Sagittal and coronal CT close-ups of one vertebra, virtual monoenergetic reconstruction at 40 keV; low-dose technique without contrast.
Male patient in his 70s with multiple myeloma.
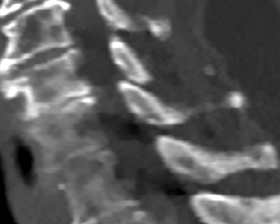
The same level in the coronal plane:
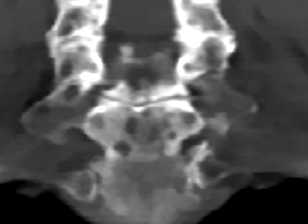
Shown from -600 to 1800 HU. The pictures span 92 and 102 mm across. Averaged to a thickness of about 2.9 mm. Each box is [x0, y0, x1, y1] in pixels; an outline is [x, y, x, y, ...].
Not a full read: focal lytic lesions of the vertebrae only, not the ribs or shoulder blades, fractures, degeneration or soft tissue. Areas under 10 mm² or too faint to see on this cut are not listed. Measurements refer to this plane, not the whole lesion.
Cervical and thoracic spine.
The pictures are centered on C7. Also in view: C4, C5, C6, T1 and T2.
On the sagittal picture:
Focal osteolytic lesion, 16 x 7 mm, outline [41, 10, 49, 11, 48, 16, 37, 17, 43, 36, 36, 45, 22, 51, 17, 44, 20, 40, 20, 33, 26, 26, 26, 20, 30, 15, 37, 16]. Focal osteolytic lesion, 5 x 4 mm, at [47, 125, 61, 137]. 6 x 4 mm focal osteolytic lesion, at [74, 120, 90, 137]. Focal osteolytic lesion, 4 x 3 mm, in 2 parts (size of the first), [91, 161, 102, 171] and [77, 174, 90, 184]. Focal osteolytic lesion, 5 x 4 mm, at [86, 201, 99, 215].
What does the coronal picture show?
5 x 4 mm focal osteolytic lesion, at [117, 142, 130, 155]. 5 x 3 mm focal osteolytic lesion, at [126, 118, 135, 133]. Focal osteolytic lesion, 5 x 3 mm, at [146, 128, 158, 142]. Focal osteolytic lesion, 17 x 8 mm, outline [160, 174, 167, 174, 172, 178, 183, 178, 184, 185, 181, 192, 177, 193, 174, 188, 153, 188, 151, 196, 141, 198, 138, 193, 140, 184, 134, 177, 142, 175, 144, 179, 151, 181].
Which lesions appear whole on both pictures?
The lesion at [47, 125, 61, 137] (sagittal) is the one at [117, 142, 130, 155] (coronal): 5 mm front to back, 4 mm side to side, 4 mm tall.
The lesion at [74, 120, 90, 137] (sagittal) is the one at [146, 128, 158, 142] (coronal): 5 mm front to back, 4 mm side to side, 6 mm tall.